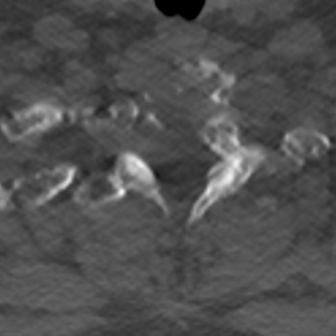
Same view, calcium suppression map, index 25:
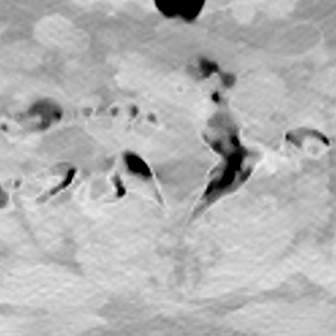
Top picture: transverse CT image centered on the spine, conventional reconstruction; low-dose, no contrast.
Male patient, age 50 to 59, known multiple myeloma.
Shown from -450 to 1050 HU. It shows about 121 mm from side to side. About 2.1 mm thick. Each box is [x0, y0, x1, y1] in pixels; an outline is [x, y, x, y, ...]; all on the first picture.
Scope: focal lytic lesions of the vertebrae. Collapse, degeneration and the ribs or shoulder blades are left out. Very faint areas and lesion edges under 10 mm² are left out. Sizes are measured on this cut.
Cervical and thoracic spine.
Levels in the slice: C7, T1 and T2.
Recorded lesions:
Focal osteolytic lesion, 6.5 x 4.9 cm, outline [147, 37, 198, 55, 197, 66, 174, 60, 186, 86, 217, 74, 217, 87, 207, 93, 217, 108, 198, 133, 214, 157, 186, 156, 152, 167, 124, 148, 106, 174, 111, 190, 92, 199, 90, 184, 97, 176, 83, 180, 74, 153, 93, 133, 115, 126, 111, 118, 95, 118, 82, 96].
In all, one focal osteolytic lesion on this image.